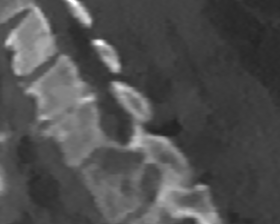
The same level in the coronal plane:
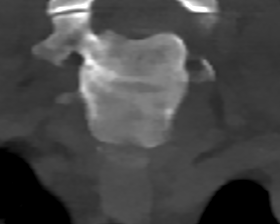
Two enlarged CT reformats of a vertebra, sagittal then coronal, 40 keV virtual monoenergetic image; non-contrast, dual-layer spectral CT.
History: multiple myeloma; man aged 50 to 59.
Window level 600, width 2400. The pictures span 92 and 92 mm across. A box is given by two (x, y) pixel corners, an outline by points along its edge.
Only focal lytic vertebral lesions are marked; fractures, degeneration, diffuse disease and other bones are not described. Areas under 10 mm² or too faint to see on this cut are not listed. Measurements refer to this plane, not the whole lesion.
The pictures show the cervical and thoracic spine.
Centered on C7. Neighbors in view: C4, C5, C6, T1 and T2.
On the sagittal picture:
[{"label": "focal lytic lesion", "size": "13 x 8 mm", "location": "(103, 149)-(140, 173)"}]
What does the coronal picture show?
No focal lytic lesion is marked on this image.